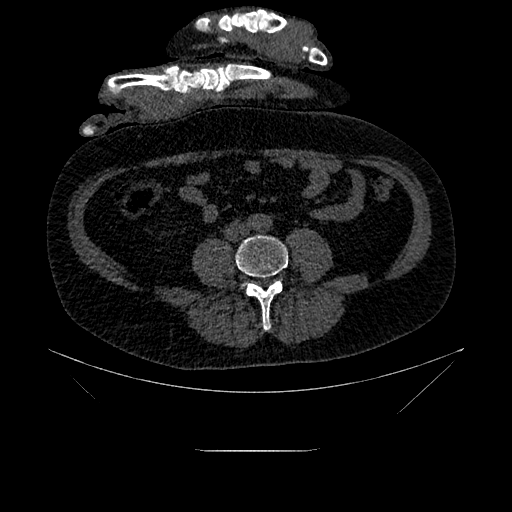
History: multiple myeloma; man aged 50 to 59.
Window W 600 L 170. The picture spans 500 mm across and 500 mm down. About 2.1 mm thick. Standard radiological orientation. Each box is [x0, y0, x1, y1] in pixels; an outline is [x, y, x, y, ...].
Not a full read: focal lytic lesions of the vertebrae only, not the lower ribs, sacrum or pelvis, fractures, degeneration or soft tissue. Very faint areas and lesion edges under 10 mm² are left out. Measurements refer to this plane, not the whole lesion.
Axial CT slice of the trunk, conventional reconstruction; low-dose technique without contrast.
Region: lumbar spine.
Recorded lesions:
No focal lytic lesion is marked on this image.